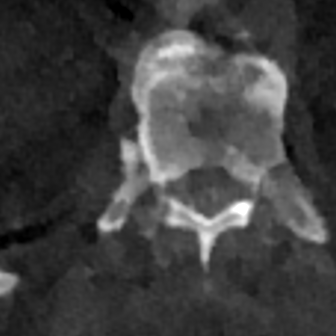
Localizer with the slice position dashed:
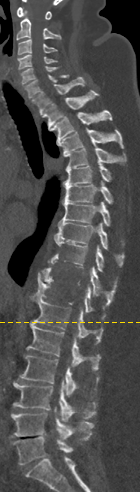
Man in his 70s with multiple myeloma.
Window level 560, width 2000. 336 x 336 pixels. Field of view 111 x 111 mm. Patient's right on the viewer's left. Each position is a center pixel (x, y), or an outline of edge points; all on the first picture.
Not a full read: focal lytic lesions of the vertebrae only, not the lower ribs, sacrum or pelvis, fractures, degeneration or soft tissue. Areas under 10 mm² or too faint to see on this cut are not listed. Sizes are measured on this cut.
First image: axial CT of the spine, zoomed in, 40 keV virtual monoenergetic image; low-dose, no contrast.
The slice cuts parts of T12 and L1.
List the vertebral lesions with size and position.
Osteolytic lesion, 11 by 8 mm, outline (203, 107) (209, 107) (217, 112) (211, 118) (211, 132) (204, 136) (193, 136) (189, 123) (200, 120) (200, 110).
In all, one osteolytic lesion on this image.